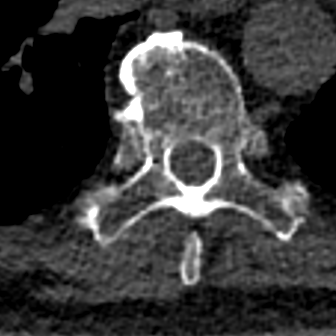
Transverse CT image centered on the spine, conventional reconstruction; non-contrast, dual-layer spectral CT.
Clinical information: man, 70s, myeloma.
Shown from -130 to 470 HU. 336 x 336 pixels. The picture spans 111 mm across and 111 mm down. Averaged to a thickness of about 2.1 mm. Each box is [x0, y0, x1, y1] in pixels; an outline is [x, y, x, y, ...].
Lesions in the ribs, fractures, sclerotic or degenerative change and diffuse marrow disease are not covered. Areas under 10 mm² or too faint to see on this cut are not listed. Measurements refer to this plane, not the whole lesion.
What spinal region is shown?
Region: thoracic spine.
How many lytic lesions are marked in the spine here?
Two lytic lesions.
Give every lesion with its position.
14 by 9 mm lytic lesion, in 2 parts (size of the first), [143, 99, 184, 130] and [152, 140, 160, 162].
13 by 8 mm lytic lesion, at [185, 51, 219, 79].